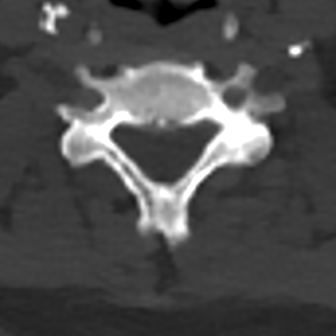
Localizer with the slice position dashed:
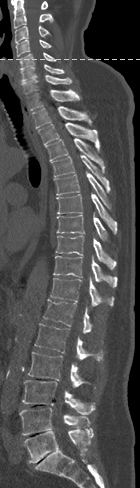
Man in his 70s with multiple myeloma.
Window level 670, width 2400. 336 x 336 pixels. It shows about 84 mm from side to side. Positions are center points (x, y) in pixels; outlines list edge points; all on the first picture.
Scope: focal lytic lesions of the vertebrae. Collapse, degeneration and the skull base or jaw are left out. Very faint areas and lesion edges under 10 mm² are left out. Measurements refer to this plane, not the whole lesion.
Top picture: axial CT slice, enlarged on the vertebra, monoenergetic 40 keV image; low-dose, no contrast.
Level: C5.
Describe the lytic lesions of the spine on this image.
No lytic lesion was outlined on this cut.